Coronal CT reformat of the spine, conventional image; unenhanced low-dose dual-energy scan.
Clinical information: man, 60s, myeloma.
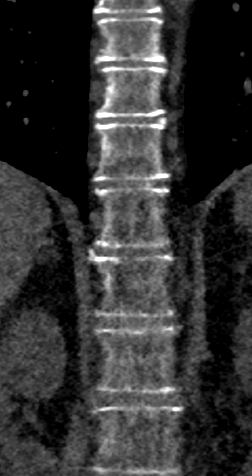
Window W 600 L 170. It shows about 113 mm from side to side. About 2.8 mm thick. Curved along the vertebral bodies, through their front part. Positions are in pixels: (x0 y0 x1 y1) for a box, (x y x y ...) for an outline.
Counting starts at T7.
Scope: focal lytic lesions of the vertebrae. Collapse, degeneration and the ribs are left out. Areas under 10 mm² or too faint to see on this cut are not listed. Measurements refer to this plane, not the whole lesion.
The image shows T7 to L2.
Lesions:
| Label | Size on this cut | Position |
|---|---|---|
| focal osteolytic lesion | 6 x 4 mm | (135 220 147 230) |
| focal osteolytic lesion | 13 x 8 mm | (113 278 132 301) |